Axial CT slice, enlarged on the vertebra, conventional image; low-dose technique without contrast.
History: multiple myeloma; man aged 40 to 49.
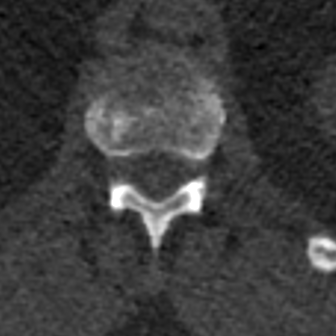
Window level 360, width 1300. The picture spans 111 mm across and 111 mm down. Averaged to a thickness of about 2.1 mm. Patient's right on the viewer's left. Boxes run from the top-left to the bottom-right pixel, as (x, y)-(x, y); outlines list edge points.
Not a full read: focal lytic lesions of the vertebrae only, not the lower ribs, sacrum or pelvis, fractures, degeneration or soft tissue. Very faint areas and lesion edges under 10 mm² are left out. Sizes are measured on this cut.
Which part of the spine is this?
Lumbar spine.
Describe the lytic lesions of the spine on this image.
No lytic lesion is recorded on this cut.